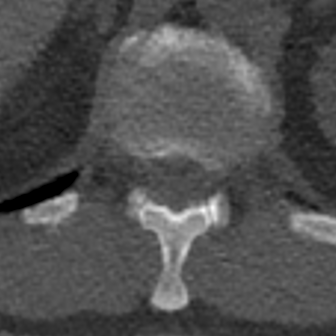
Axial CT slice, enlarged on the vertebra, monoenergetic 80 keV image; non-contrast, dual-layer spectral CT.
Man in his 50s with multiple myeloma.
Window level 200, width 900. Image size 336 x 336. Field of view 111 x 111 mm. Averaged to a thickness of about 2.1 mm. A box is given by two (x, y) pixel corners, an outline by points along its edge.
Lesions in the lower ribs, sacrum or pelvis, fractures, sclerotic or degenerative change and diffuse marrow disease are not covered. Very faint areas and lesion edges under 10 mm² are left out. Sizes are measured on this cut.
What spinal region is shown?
The slice lies in the thoracic and lumbar spine.
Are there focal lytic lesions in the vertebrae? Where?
No lytic lesion is recorded on this cut.